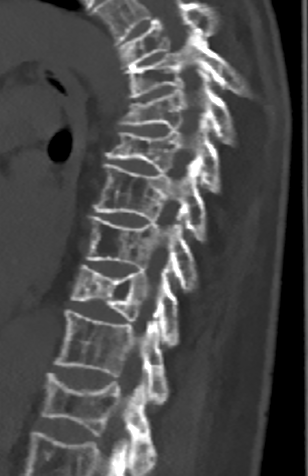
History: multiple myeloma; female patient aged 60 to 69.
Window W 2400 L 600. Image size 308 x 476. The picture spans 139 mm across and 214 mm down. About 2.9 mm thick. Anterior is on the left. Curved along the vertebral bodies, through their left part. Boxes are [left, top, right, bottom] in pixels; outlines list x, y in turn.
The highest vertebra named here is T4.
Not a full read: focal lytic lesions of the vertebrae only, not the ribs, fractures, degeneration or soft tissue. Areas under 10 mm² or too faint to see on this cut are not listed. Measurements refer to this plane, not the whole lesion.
Spine CT, sagittal reformat, virtual monoenergetic reconstruction at 40 keV; non-contrast, dual-layer spectral CT.
Levels shown: T4 to L2.
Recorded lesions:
- 0.9 x 0.5 cm focal osteolytic lesion, at [110, 9, 123, 23].
- 0.7 x 0.6 cm focal osteolytic lesion, at [144, 37, 157, 50].
- 1.7 x 0.5 cm focal osteolytic lesion, at [136, 70, 173, 80].
- 0.7 x 0.4 cm focal osteolytic lesion, in 2 parts (size of the first), [164, 112, 178, 122] and [144, 110, 157, 118].
- 0.7 x 0.6 cm focal osteolytic lesion, at [135, 141, 149, 153].
- 1.8 x 1.2 cm focal osteolytic lesion, in 3 parts (size of the first), outline [116, 173, 123, 173, 133, 178, 143, 178, 145, 180, 143, 197, 139, 200, 137, 207, 132, 207, 130, 205, 131, 191, 129, 189, 121, 191, 120, 185, 114, 183], [105, 189, 114, 206] and [118, 196, 126, 205].
- 1.6 x 1.0 cm focal osteolytic lesion, outline [99, 225, 106, 225, 117, 230, 117, 238, 119, 241, 117, 255, 100, 255, 98, 253, 97, 246, 101, 239].
- 1.0 x 0.6 cm focal osteolytic lesion, at [114, 281, 128, 298].
- 1.4 x 0.7 cm focal osteolytic lesion, in 4 parts (size of the first), outline [77, 332, 83, 333, 83, 336, 78, 341, 82, 357, 78, 360, 70, 361, 67, 360, 68, 350, 73, 335], [86, 345, 93, 364], [86, 324, 93, 337] and [99, 349, 106, 361].
- 0.9 x 0.6 cm focal osteolytic lesion, in 2 parts (size of the first), [64, 396, 80, 412] and [55, 392, 62, 408].
- 0.5 x 0.4 cm focal osteolytic lesion, at [101, 397, 111, 405].
- Partly shown focal osteolytic lesion, outline [38, 439, 49, 442, 56, 448, 65, 449, 69, 457, 74, 455, 76, 457, 76, 473, 72, 475, 70, 466, 64, 465, 60, 470, 63, 475, 34, 475, 36, 470, 34, 466, 38, 459].